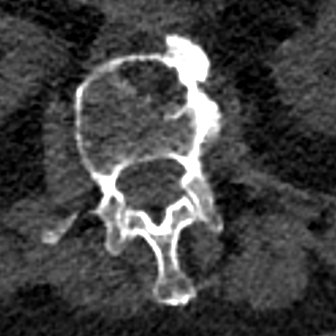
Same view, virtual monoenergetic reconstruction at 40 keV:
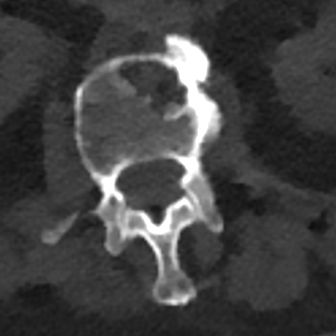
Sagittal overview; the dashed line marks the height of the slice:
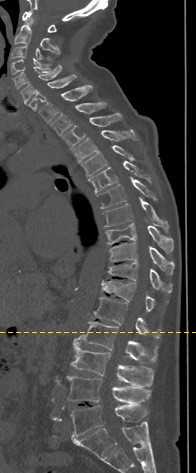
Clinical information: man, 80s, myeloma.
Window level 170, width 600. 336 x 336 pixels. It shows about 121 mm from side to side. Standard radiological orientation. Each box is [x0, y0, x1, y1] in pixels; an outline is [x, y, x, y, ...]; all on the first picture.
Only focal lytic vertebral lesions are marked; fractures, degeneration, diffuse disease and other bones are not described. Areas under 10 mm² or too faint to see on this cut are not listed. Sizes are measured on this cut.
Top picture: spine CT, axial close-up, conventional reconstruction; low-dose technique without contrast.
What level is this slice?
The slice cuts parts of L1 and L2.
Vertebra: [43, 37, 222, 253].
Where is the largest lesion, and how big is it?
- Osteolytic lesion, 2.6 x 1.6 cm, outline [135, 61, 156, 61, 173, 70, 176, 83, 184, 89, 184, 100, 181, 103, 170, 101, 161, 112, 151, 109, 150, 95, 137, 95, 136, 89, 118, 73, 124, 64, 132, 64].